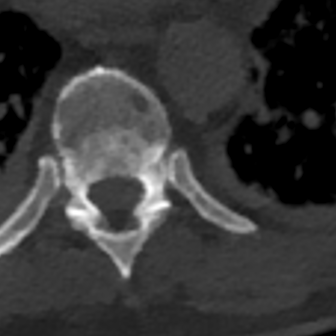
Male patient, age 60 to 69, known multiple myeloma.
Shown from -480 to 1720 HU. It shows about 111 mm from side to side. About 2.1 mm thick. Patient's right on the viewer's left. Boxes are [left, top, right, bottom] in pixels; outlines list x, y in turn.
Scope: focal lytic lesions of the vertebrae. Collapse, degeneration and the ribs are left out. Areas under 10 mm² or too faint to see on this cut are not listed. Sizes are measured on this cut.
Transverse CT image centered on the spine, 40 keV virtual monoenergetic image; unenhanced low-dose dual-energy scan.
Region: thoracic spine.
Vertebra: [51, 68, 168, 221].
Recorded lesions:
[{"label": "focal lytic lesion", "size": "15 mm", "location": "[62, 112, 97, 151]"},
{"label": "focal lytic lesion", "size": "8 mm", "location": "[131, 92, 147, 111]"}]